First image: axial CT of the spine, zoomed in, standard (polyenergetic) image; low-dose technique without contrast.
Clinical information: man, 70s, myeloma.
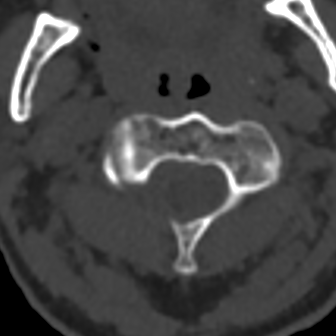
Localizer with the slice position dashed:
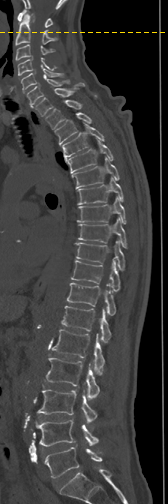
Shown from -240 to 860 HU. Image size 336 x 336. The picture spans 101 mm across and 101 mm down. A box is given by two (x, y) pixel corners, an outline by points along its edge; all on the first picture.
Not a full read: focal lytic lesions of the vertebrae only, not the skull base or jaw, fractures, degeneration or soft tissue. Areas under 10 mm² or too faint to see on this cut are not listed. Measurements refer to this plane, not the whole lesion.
This is C2.
C2 lies at (116, 112)-(278, 274).
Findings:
Osteolytic lesion, 0.6 x 0.3 cm, at (179, 140)-(198, 151).
Summary: one osteolytic lesion.